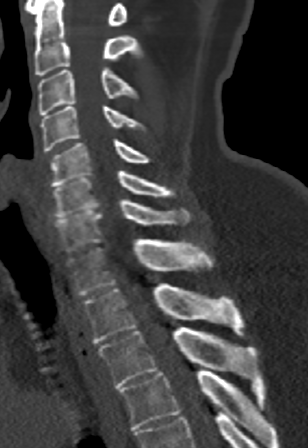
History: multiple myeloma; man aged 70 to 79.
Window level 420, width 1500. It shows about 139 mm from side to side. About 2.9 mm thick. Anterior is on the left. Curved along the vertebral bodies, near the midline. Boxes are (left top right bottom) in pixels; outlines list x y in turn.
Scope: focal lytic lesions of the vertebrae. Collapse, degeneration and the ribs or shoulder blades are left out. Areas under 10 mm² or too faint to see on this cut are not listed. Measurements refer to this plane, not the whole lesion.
Sagittal CT reformat of the spine, standard (polyenergetic) image; low-dose technique without contrast.
The image shows C1 to T5.
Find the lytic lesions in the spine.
No lytic lesion was outlined on this cut.